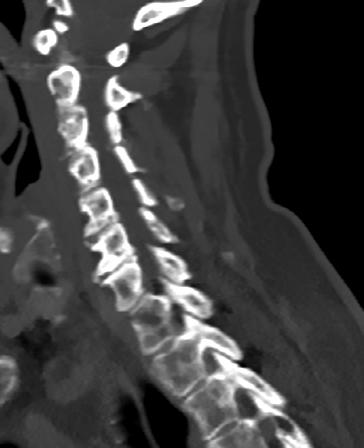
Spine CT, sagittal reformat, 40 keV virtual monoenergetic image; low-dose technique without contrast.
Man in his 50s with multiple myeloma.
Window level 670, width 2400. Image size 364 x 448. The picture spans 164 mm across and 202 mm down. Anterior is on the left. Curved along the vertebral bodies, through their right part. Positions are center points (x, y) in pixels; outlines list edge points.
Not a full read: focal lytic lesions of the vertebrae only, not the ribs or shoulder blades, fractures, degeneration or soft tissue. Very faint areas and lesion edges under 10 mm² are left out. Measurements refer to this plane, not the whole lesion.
Vertebrae in view: C1 to T4.
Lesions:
- 4 x 3 mm focal lytic lesion, at center (57, 82).
- 10 x 4 mm focal lytic lesion, at center (124, 289).
- 10 x 6 mm focal lytic lesion, at center (150, 318).
- 5 x 3 mm focal lytic lesion, at center (162, 332).
- 16 x 10 mm focal lytic lesion, in 2 parts (size of the first), outline (186, 344) (193, 345) (190, 351) (190, 357) (176, 359) (175, 366) (179, 372) (170, 371) (163, 362) (164, 357) (173, 351) (181, 351) and center (179, 380).
- 16 x 10 mm focal lytic lesion, outline (200, 400) (209, 400) (217, 405) (224, 414) (223, 419) (211, 429) (208, 429) (211, 425) (202, 415) (203, 411) (206, 409) (200, 405) (197, 407) (191, 406) (192, 404) (199, 404).
- 9 x 4 mm focal lytic lesion, at center (283, 424).